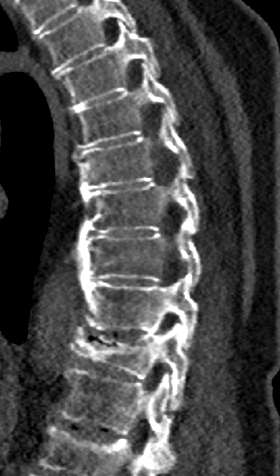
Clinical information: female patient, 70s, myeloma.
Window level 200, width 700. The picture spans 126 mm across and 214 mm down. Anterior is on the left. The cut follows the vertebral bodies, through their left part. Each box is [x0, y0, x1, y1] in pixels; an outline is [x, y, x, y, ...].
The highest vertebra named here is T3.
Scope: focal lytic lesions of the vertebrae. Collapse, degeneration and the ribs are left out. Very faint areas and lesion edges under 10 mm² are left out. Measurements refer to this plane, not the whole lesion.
Spine CT, sagittal reformat, standard (polyenergetic) image; non-contrast, dual-layer spectral CT.
The image shows T3 to L1.
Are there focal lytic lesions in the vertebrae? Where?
Focal lytic lesion, 17 mm, outline [107, 194, 112, 195, 111, 199, 113, 201, 121, 201, 121, 205, 123, 206, 119, 208, 124, 216, 111, 220, 106, 227, 97, 228, 96, 223, 103, 222, 107, 214, 113, 208, 108, 206, 105, 201].
Focal lytic lesion, 8 mm, at [106, 291, 122, 301].